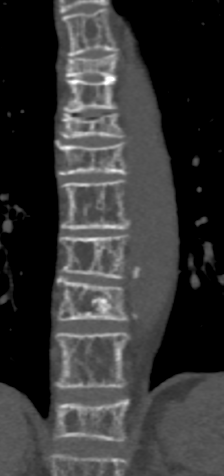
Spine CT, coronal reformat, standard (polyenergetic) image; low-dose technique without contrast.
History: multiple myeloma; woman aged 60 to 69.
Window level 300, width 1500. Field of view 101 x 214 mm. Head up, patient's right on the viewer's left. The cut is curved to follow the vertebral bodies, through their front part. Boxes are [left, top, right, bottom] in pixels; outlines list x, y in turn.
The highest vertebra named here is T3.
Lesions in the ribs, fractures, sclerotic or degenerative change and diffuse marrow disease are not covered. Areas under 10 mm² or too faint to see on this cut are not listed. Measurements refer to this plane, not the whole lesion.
The image shows T3 to L2.
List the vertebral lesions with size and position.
Focal lytic lesion, 13 x 8 mm, at [85, 19, 106, 43]. Focal lytic lesion, 8 x 6 mm, at [81, 85, 95, 103]. Focal lytic lesion, 4 x 3 mm, at [81, 124, 89, 131]. Focal lytic lesion, 12 x 6 mm, in 2 parts (size of the first), [66, 153, 91, 167] and [94, 150, 112, 162]. Focal lytic lesion, 24 x 16 mm, at [74, 187, 118, 223]. Focal lytic lesion, 14 x 9 mm, in 2 parts (size of the first), [73, 242, 93, 269] and [101, 251, 112, 271]. 13 x 9 mm focal lytic lesion, at [74, 292, 99, 312]. 24 x 17 mm focal lytic lesion, in 2 parts (size of the first), [73, 338, 113, 381] and [76, 366, 89, 382]. 9 x 6 mm focal lytic lesion, in 2 parts (size of the first), [65, 411, 78, 430] and [103, 413, 111, 423]. Partly shown focal lytic lesion, in 2 parts, [68, 465, 82, 475] and [103, 463, 114, 475].
Total: ten focal lytic lesions.